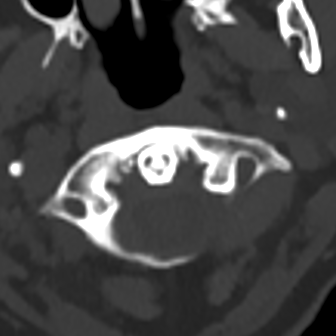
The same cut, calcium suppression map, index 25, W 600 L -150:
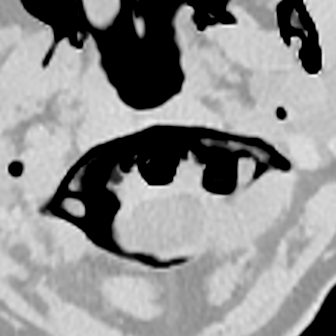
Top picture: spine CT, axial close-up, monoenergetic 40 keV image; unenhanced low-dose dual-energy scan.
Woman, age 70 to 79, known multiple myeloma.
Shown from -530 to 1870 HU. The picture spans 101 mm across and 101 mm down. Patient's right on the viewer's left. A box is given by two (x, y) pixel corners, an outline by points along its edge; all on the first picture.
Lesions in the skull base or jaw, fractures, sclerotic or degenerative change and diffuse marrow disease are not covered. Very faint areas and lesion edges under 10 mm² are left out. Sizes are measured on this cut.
The slice cuts parts of C1 and C2.
The vertebra's cross-section is at (43, 126)-(289, 264).
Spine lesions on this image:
No lytic lesion is recorded on this cut.